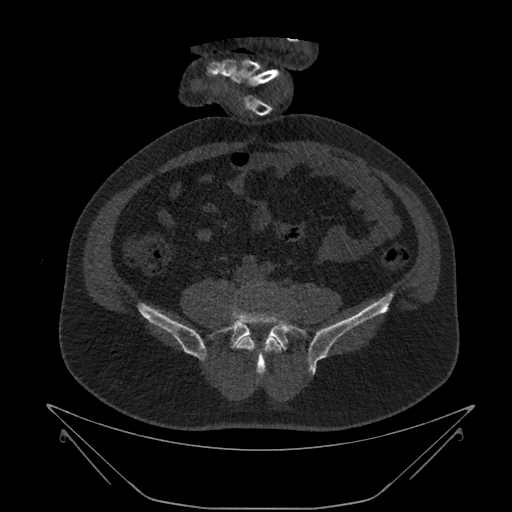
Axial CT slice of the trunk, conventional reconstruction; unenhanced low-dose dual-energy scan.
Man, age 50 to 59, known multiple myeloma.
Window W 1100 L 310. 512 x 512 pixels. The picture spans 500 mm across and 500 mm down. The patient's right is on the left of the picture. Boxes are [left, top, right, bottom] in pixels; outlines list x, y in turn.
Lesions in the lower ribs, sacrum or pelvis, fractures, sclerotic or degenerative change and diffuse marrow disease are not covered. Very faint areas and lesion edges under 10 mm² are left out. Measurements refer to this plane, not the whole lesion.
Region: lumbar spine.
Levels in the slice: L4 and L5.
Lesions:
No lytic lesion is recorded on this cut.